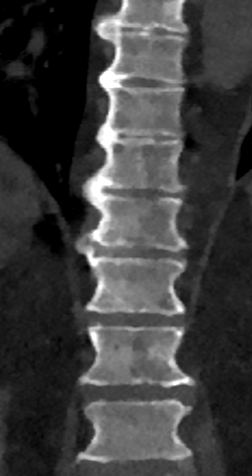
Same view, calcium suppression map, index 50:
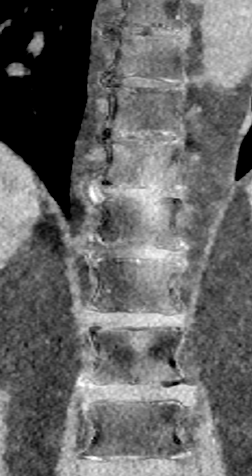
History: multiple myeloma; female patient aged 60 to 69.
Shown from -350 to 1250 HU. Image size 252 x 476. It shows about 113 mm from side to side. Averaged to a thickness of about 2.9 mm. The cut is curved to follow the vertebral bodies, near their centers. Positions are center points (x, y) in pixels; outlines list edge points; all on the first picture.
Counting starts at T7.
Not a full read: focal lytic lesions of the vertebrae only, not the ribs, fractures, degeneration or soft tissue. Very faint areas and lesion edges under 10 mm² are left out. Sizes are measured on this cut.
Top picture: coronal reconstruction of a spine CT, virtual monoenergetic reconstruction at 40 keV; low-dose, no contrast.
The image shows T7 to L2.
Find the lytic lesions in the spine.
| Finding | Size | Location |
|---|---|---|
| focal lytic lesion | 5 x 3 mm | center (161, 45) |
| focal lytic lesion | 7 x 5 mm | center (165, 303) |
| focal lytic lesion | 8 x 6 mm | center (138, 344) |